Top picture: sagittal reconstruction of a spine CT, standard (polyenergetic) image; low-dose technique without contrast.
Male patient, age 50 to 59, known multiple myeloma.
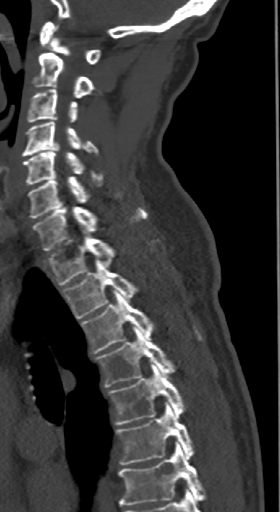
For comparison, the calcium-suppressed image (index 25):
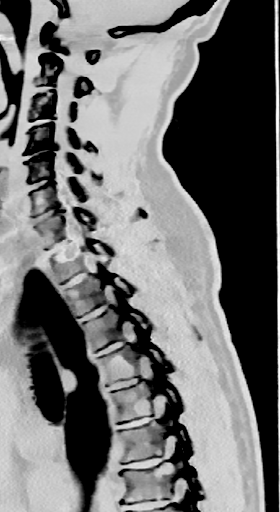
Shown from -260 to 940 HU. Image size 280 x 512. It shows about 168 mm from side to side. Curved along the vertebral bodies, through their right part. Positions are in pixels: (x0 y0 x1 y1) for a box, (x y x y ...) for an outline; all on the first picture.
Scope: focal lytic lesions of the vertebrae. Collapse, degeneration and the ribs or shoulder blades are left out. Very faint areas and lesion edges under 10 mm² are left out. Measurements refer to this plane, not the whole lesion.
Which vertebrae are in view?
The image shows C1 to T8.
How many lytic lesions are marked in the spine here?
Nine osteolytic lesions.
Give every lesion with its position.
- Osteolytic lesion, 6 x 3 mm, at (39 98 47 103).
- Osteolytic lesion, 4 x 3 mm, at (35 133 39 139).
- Osteolytic lesion, 5 x 3 mm, at (37 197 42 204).
- Osteolytic lesion, 10 x 8 mm, at (64 244 77 258).
- Osteolytic lesion, 6 x 5 mm, at (76 301 86 308).
- Osteolytic lesion, 8 x 5 mm, at (96 336 106 347).
- Osteolytic lesion, 16 x 13 mm, at (107 355 133 379).
- Osteolytic lesion, 12 x 10 mm, seen as 2 separate areas, of which the first was measured, (133 397 149 415) and (125 391 136 401).
- Osteolytic lesion, 13 x 7 mm, at (154 463 174 477).